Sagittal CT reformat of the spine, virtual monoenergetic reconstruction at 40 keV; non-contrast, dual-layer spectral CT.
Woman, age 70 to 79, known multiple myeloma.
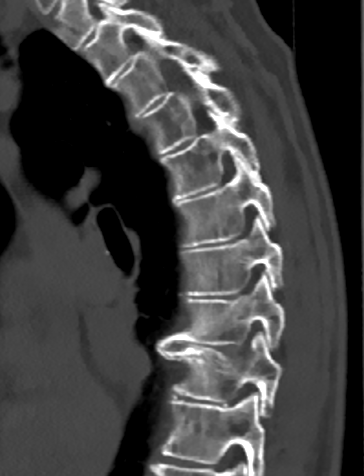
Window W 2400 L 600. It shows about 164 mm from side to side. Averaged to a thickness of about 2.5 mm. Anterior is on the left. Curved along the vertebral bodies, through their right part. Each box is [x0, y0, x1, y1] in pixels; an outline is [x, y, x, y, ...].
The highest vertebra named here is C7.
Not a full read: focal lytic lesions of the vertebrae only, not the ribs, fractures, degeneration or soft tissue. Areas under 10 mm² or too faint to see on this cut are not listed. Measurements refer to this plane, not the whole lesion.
Vertebrae in view: C7 to T11.
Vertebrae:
C7: [35, 0, 57, 14]; T1: [55, 0, 127, 49]; T2: [82, 4, 162, 83]; T3: [112, 32, 215, 116]; T4: [143, 69, 240, 153]; T5: [161, 112, 259, 198]; T6: [176, 159, 274, 246]; T7: [182, 218, 283, 294]; T8: [159, 276, 283, 346]; T9: [157, 334, 281, 413]; T10: [163, 395, 264, 475]; T11: [150, 464, 246, 475]
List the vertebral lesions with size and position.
- 4 mm focal lytic lesion, at [187, 55, 195, 62].
- 16 mm focal lytic lesion, outline [160, 111, 165, 111, 171, 121, 178, 125, 180, 130, 180, 136, 172, 143, 167, 144, 165, 142, 163, 125, 156, 117, 156, 114].
- 8 mm focal lytic lesion, in 2 parts (size of the first), [193, 155, 204, 169] and [209, 153, 217, 161].
- 7 mm focal lytic lesion, at [220, 331, 235, 340].
- 10 mm focal lytic lesion, at [220, 380, 235, 396].
- 9 mm focal lytic lesion, in 2 parts (size of the first), [229, 423, 247, 434] and [207, 419, 224, 435].